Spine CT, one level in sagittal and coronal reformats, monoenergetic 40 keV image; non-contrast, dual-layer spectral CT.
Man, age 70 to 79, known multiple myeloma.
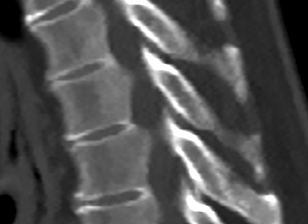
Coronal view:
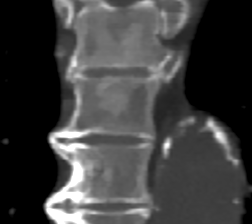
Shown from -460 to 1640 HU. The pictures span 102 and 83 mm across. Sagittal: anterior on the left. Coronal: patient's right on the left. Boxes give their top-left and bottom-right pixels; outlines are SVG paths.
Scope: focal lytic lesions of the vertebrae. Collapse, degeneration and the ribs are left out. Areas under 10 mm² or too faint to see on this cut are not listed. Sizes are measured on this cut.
Thoracic spine.
The pictures are centered on T5. Also in view: T3, T4, T6 and T7.
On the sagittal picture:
[{"label": "focal osteolytic lesion", "size": "1.1 x 0.8 cm", "location": "x1=73 y1=82 x2=99 y2=107"}]
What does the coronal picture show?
[{"label": "focal osteolytic lesion", "size": "0.4 x 0.3 cm", "location": "x1=85 y1=43 x2=97 y2=53"},
{"label": "focal osteolytic lesion", "size": "1.0 x 0.6 cm", "location": "x1=129 y1=85 x2=146 y2=111"}]
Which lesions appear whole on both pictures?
The lesion at x1=73 y1=82 x2=99 y2=107 (sagittal) is the one at x1=129 y1=85 x2=146 y2=111 (coronal): 9 mm front to back, 6 mm side to side, 9 mm tall.